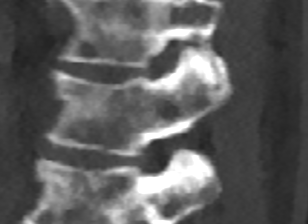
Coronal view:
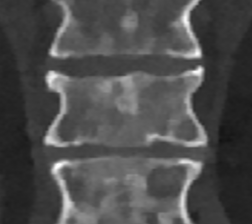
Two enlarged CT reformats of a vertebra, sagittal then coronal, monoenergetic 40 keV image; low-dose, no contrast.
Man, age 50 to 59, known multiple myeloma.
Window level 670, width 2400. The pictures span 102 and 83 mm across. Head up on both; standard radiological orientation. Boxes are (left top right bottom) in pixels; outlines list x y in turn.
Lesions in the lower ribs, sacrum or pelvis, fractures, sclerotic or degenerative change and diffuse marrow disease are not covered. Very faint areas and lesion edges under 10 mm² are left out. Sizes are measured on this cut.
Thoracic and lumbar spine.
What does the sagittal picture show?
Focal lytic lesion, 6 x 5 mm, seen as 3 separate areas, of which the first was measured, (91 2 108 18), (81 42 97 57) and (124 6 140 17).
Focal lytic lesion, 30 x 14 mm, seen as 3 separate areas, of which the first was measured, outline (133 88 139 88 143 95 148 95 140 102 142 106 146 106 149 102 155 104 147 105 148 110 141 116 129 113 125 115 126 120 132 124 119 128 119 145 84 143 70 135 76 133 84 137 89 126 87 123 102 123 110 117 107 111 111 107 107 100 113 90 123 92 124 104 133 104 134 95 130 91), (159 102 178 118) and (73 84 91 94).
Focal lytic lesion, partly visible, at (36 211 54 223).
Focal lytic lesion, 10 x 7 mm, seen as 2 separate areas, of which the first was measured, (98 177 126 200) and (65 204 85 223).
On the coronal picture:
- Focal lytic lesion, partly visible, seen as 2 separate areas, (72 0 148 37) and outline (159 0 188 0 173 11 173 20 167 24 171 29 171 35 167 33 157 37 148 26 140 25 138 19 142 16 157 14 161 7 173 8 172 5).
- Focal lytic lesion, 18 x 9 mm, outline (69 88 85 91 90 96 88 101 91 106 85 110 83 119 76 120 71 137 64 140 60 136 59 128 60 121 70 110 70 100 66 96).
- Focal lytic lesion, 15 x 9 mm, at (141 82 181 108).
- Focal lytic lesion, 12 x 6 mm, at (64 169 85 202).
- Focal lytic lesion, partly visible, at (142 211 157 223).
- Focal lytic lesion, 14 x 11 mm, at (147 165 185 199).